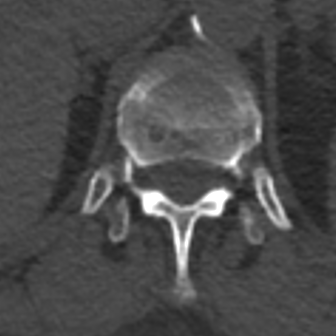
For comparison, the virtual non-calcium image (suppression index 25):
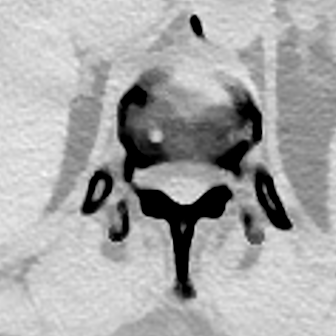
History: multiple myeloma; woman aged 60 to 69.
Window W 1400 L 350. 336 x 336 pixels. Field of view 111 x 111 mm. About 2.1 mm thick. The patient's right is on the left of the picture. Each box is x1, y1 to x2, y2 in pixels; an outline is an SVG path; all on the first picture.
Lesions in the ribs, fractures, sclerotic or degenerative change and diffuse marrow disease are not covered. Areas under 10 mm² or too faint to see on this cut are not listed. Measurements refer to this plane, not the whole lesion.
First image: transverse CT image centered on the spine, conventional image; low-dose technique without contrast.
Thoracic spine.
The slice passes through T12.
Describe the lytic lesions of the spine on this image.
6 x 4 mm lytic lesion, at x1=148 y1=126 x2=161 y2=141.
Total: one lytic lesion.